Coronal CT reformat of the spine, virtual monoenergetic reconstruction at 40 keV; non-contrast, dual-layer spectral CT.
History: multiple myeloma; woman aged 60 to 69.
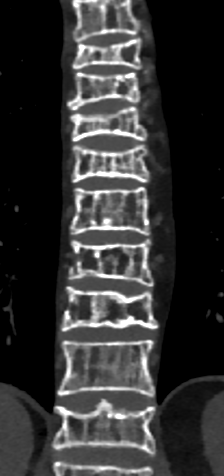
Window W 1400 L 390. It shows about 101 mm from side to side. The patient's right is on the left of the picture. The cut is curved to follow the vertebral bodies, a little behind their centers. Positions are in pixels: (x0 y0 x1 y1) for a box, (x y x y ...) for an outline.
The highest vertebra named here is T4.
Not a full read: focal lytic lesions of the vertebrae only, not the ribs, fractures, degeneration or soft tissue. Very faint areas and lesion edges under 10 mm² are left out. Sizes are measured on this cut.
Vertebrae in view: T4 to L2.
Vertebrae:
T4: (73 0 138 40)
T5: (73 39 142 68)
T6: (69 73 139 109)
T7: (71 108 146 140)
T8: (73 147 148 181)
T9: (71 188 148 233)
T10: (69 242 152 285)
T11: (62 287 157 330)
T12: (58 341 155 395)
L1: (54 403 155 453)
L2: (54 462 152 475)
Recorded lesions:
10 x 5 mm lytic lesion, seen as 2 separate areas, of which the first was measured, (106 5 117 27) and (123 12 132 28). 4 x 3 mm lytic lesion, at (92 52 100 59). 8 x 7 mm lytic lesion, at (121 45 135 62). Lytic lesion, 10 x 7 mm, seen as 2 separate areas, of which the first was measured, (82 77 96 98) and (117 82 126 93). Lytic lesion, 5 x 3 mm, at (78 123 85 133). 10 x 5 mm lytic lesion, at (106 116 126 129). 9 x 4 mm lytic lesion, at (80 155 89 173). 16 x 9 mm lytic lesion, seen as 3 separate areas, of which the first was measured, (123 193 142 227), (78 201 105 223) and (82 196 92 207). 14 x 9 mm lytic lesion, seen as 4 separate areas, of which the first was measured, outline (114 248 118 248 128 256 122 273 117 273 116 271 119 263 117 257 112 254 101 257 103 250 111 250), (75 248 96 269), (131 249 141 276) and (103 261 112 273). Lytic lesion, 20 x 9 mm, seen as 2 separate areas, of which the first was measured, (105 300 147 320) and (68 295 91 319). Lytic lesion, 18 x 14 mm, seen as 2 separate areas, of which the first was measured, outline (93 347 98 348 99 360 96 364 96 369 107 374 103 378 96 377 94 383 91 385 88 383 87 370 85 370 80 377 73 370 73 354 78 349 83 351 83 368 86 370 90 359 90 351) and (133 346 139 359). 11 x 6 mm lytic lesion, seen as 3 separate areas, of which the first was measured, (68 416 83 438), (88 419 96 435) and (110 423 119 438). Partly visible lytic lesion, at (77 470 90 475).
Summary: 13 lytic lesions.